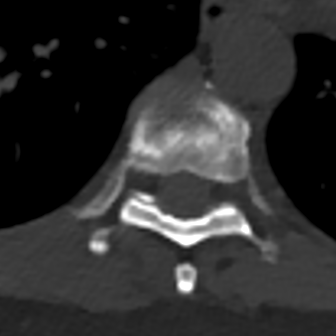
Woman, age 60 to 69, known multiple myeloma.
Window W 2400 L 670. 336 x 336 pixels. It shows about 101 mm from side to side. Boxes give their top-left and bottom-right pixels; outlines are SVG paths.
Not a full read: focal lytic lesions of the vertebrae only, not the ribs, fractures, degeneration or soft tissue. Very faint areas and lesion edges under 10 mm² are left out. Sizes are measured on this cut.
Axial CT slice, enlarged on the vertebra, virtual monoenergetic reconstruction at 40 keV; low-dose technique without contrast.
Region: thoracic spine.
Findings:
No lytic lesion is recorded on this cut.